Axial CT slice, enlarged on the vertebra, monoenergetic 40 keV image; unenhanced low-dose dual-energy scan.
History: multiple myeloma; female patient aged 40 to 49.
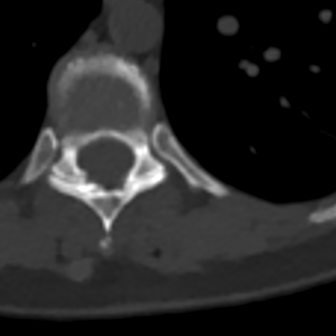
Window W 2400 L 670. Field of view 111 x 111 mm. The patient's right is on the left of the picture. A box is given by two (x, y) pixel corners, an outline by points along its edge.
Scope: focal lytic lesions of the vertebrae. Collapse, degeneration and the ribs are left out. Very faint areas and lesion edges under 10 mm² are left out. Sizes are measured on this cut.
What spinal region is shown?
The slice lies in the thoracic spine.
Levels in the slice: T9 and T10.
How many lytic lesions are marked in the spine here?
No focal lytic lesion is marked on this image.